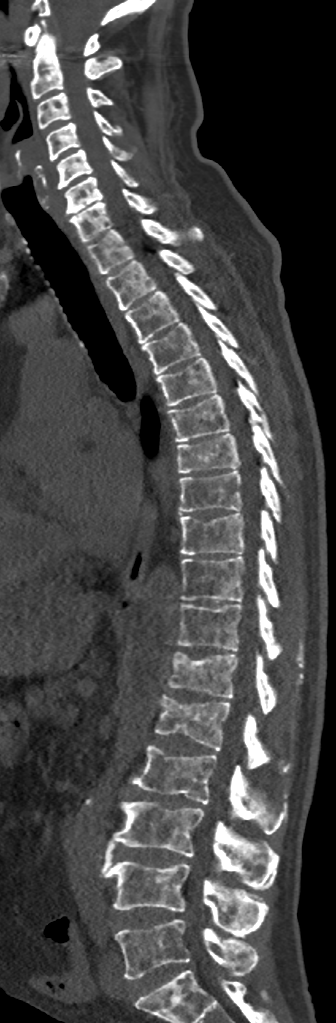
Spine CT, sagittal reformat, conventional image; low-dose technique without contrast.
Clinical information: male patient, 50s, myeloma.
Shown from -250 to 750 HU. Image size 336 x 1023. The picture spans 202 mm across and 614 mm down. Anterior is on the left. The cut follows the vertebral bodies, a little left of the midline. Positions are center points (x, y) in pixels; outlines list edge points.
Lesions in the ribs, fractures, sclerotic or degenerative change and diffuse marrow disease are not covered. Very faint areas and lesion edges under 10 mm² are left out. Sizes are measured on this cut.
Levels shown: C1 to L5.
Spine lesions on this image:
[{"label": "osteolytic lesion", "size": "6 x 5 mm", "location": "center (42, 69)"},
{"label": "osteolytic lesion", "size": "6 x 4 mm", "location": "center (57, 103)"},
{"label": "osteolytic lesion", "size": "12 x 5 mm", "location": "center (54, 143)"},
{"label": "osteolytic lesion", "size": "7 x 5 mm", "location": "center (80, 194)"},
{"label": "osteolytic lesion", "size": "9 x 6 mm", "location": "center (88, 227)"},
{"label": "osteolytic lesion", "size": "9 x 5 mm", "location": "center (98, 253)"},
{"label": "osteolytic lesion", "size": "8 x 4 mm", "location": "center (117, 255)"},
{"label": "osteolytic lesion", "size": "7 x 6 mm", "location": "seen as 2 separate areas, of which the first was measured, center (117, 282) and center (124, 298)"},
{"label": "osteolytic lesion", "size": "19 x 12 mm", "location": "outline (155, 314) (160, 314) (161, 317) (164, 318) (166, 321) (164, 321) (158, 327) (156, 327) (153, 331) (149, 331) (143, 337) (142, 331) (137, 321) (135, 320) (138, 319) (144, 321) (146, 319) (150, 319)"},
{"label": "osteolytic lesion", "size": "18 x 11 mm", "location": "center (169, 355)"},
{"label": "osteolytic lesion", "size": "18 x 13 mm", "location": "seen as 2 separate areas, of which the first was measured, center (178, 384) and center (196, 368)"},
{"label": "osteolytic lesion", "size": "9 x 5 mm", "location": "center (185, 427)"},
{"label": "osteolytic lesion", "size": "16 x 9 mm", "location": "center (210, 422)"},
{"label": "osteolytic lesion", "size": "12 x 8 mm", "location": "center (224, 452)"},
{"label": "osteolytic lesion", "size": "21 x 18 mm", "location": "outline (195, 477) (198, 477) (198, 479) (206, 485) (206, 491) (209, 495) (218, 492) (217, 498) (214, 503) (210, 503) (208, 501) (210, 500) (210, 498) (207, 497) (201, 501) (201, 504) (192, 503) (190, 506) (187, 507) (185, 490) (187, 489) (188, 485) (191, 484)"},
{"label": "osteolytic lesion", "size": "11 x 8 mm", "location": "center (232, 486)"},
{"label": "osteolytic lesion", "size": "27 x 14 mm", "location": "outline (220, 523) (223, 523) (225, 526) (222, 532) (223, 538) (219, 542) (213, 544) (210, 541) (208, 535) (203, 532) (201, 534) (201, 539) (198, 542) (198, 549) (195, 549) (193, 546) (187, 548) (187, 535) (189, 532) (196, 529) (198, 525) (202, 525) (205, 528) (210, 527) (214, 529) (214, 533) (217, 534) (220, 527)"},
{"label": "osteolytic lesion", "size": "32 x 21 mm", "location": "seen as 2 separate areas, of which the first was measured, outline (190, 562) (197, 562) (202, 567) (209, 568) (204, 569) (203, 573) (195, 578) (194, 580) (196, 583) (209, 583) (215, 578) (213, 574) (214, 570) (225, 570) (234, 575) (222, 577) (220, 579) (217, 583) (218, 593) (211, 595) (199, 594) (186, 596) (185, 591) (188, 587) (189, 575) (186, 565) and center (230, 565)"},
{"label": "osteolytic lesion", "size": "24 x 17 mm", "location": "seen as 3 separate areas, of which the first was measured, outline (185, 610) (196, 610) (198, 621) (205, 621) (210, 625) (220, 627) (210, 629) (206, 625) (203, 626) (201, 628) (201, 632) (196, 632) (199, 635) (198, 637) (195, 640) (193, 640) (189, 636) (188, 626) (185, 623), center (222, 616) and center (224, 639)"},
{"label": "osteolytic lesion", "size": "7 x 4 mm", "location": "center (170, 724)"},
{"label": "osteolytic lesion", "size": "21 x 13 mm", "location": "center (157, 772)"},
{"label": "osteolytic lesion", "size": "7 x 5 mm", "location": "center (181, 783)"},
{"label": "osteolytic lesion", "size": "9 x 7 mm", "location": "seen as 2 separate areas, of which the first was measured, center (198, 789) and center (207, 766)"},
{"label": "osteolytic lesion", "size": "30 x 22 mm", "location": "outline (155, 807) (157, 811) (162, 812) (160, 819) (162, 821) (175, 820) (180, 826) (171, 828) (166, 841) (160, 841) (156, 827) (160, 826) (161, 823) (150, 822) (148, 843) (142, 843) (132, 836) (134, 835) (132, 825) (142, 819) (139, 817) (140, 815) (144, 815) (148, 810)"},
{"label": "osteolytic lesion", "size": "7 x 6 mm", "location": "center (258, 871)"},
{"label": "osteolytic lesion", "size": "18 x 6 mm", "location": "seen as 2 separate areas, of which the first was measured, center (138, 890) and center (171, 899)"},
{"label": "osteolytic lesion", "size": "8 x 5 mm", "location": "center (135, 875)"},
{"label": "osteolytic lesion", "size": "5 x 3 mm", "location": "center (232, 910)"},
{"label": "osteolytic lesion", "size": "7 x 4 mm", "location": "center (128, 936)"},
{"label": "osteolytic lesion", "size": "26 x 18 mm", "location": "seen as 2 separate areas, of which the first was measured, outline (167, 927) (174, 928) (177, 933) (181, 934) (180, 936) (177, 936) (175, 938) (177, 940) (176, 946) (178, 948) (183, 946) (185, 957) (179, 957) (177, 959) (173, 957) (156, 957) (157, 950) (161, 951) (166, 947) (163, 943) (164, 938) (161, 935) (152, 933) (152, 931) (160, 931) (163, 934) (166, 931) (164, 929) and center (145, 964)"},
{"label": "osteolytic lesion", "size": "5 x 4 mm", "location": "center (242, 954)"}]